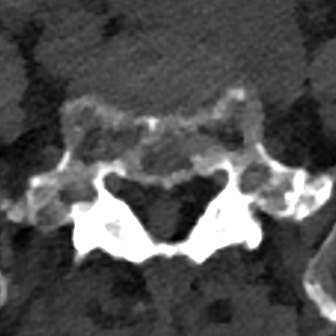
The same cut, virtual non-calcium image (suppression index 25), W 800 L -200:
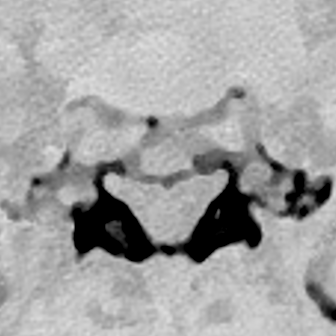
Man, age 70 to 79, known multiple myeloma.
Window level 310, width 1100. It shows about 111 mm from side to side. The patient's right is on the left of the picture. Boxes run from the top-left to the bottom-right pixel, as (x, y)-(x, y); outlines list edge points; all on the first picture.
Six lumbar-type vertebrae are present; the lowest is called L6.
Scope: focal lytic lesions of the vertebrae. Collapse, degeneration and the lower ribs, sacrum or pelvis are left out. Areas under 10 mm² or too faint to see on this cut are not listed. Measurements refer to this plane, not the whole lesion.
Top picture: axial CT slice, enlarged on the vertebra, monoenergetic 40 keV image; low-dose, no contrast.
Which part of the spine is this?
Region: lumbar spine.
This is L6.
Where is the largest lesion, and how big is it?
Lytic lesion, 16 x 9 mm, at (143, 146)-(192, 174).
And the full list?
Lytic lesion, 15 x 7 mm, outline (96, 126) (100, 129) (98, 142) (90, 152) (91, 162) (82, 160) (70, 162) (72, 153) (81, 146) (87, 132).
Lytic lesion, 16 x 9 mm, at (143, 146)-(192, 174).
Lytic lesion, 15 x 7 mm, outline (201, 125) (210, 131) (224, 126) (228, 134) (238, 131) (242, 141) (239, 147) (233, 150) (226, 147) (215, 136) (201, 133) (199, 131).